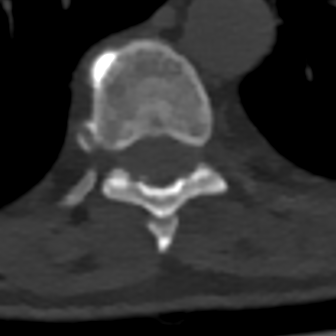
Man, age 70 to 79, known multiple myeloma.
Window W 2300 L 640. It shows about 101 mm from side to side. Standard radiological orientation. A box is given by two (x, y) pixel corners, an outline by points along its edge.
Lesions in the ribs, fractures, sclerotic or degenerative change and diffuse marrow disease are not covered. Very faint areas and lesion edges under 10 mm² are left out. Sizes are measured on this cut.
Axial CT of the spine, zoomed in, virtual monoenergetic reconstruction at 40 keV; low-dose technique without contrast.
Thoracic spine.
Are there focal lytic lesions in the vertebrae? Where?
No focal lytic lesion is marked on this image.